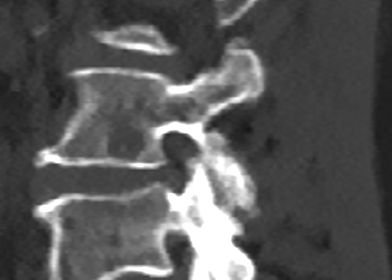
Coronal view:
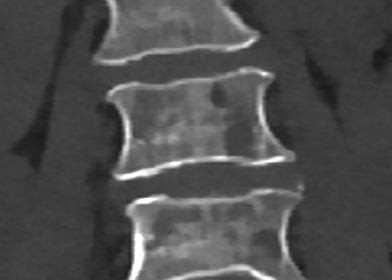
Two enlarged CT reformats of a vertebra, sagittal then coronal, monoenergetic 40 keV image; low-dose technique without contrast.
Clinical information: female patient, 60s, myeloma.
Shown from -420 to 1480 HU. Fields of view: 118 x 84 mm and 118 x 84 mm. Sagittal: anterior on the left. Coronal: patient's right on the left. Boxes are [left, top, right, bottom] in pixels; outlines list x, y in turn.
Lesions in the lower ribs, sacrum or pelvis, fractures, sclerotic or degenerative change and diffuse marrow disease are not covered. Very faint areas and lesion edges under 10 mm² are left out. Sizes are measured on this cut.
Lumbar spine.
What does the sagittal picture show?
| Label | Size on this cut | Position |
|---|---|---|
| osteolytic lesion | 19 by 13 mm | [107, 99, 152, 158] |
| osteolytic lesion | 4 by 3 mm | [62, 217, 74, 228] |
| osteolytic lesion | partly visible | [62, 256, 71, 279] |
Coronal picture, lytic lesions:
| Label | Size on this cut | Position |
|---|---|---|
| osteolytic lesion | 14 by 7 mm | [132, 93, 154, 139] |
| osteolytic lesion | 25 by 12 mm | outline [216, 82, 222, 85, 223, 91, 232, 103, 241, 105, 246, 102, 255, 114, 252, 142, 249, 147, 255, 152, 253, 157, 231, 155, 227, 152, 227, 126, 223, 117, 232, 109, 218, 107, 211, 101, 210, 92] |
| osteolytic lesion | 11 by 7 mm | [249, 228, 281, 257] |
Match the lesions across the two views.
The lesion at [107, 99, 152, 158] (sagittal) is the one at [210, 82, 255, 157] (coronal): 14 mm front to back, 14 mm side to side, 23 mm tall.
Sagittal [62, 217, 74, 228] matches coronal [249, 228, 281, 257]; AP 4 mm, transverse 10 mm, craniocaudal 9 mm.